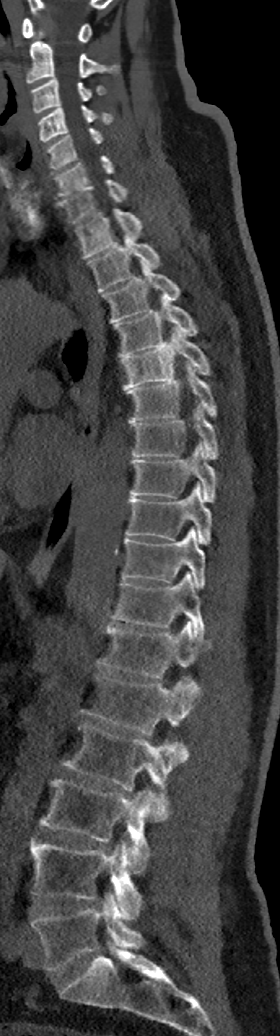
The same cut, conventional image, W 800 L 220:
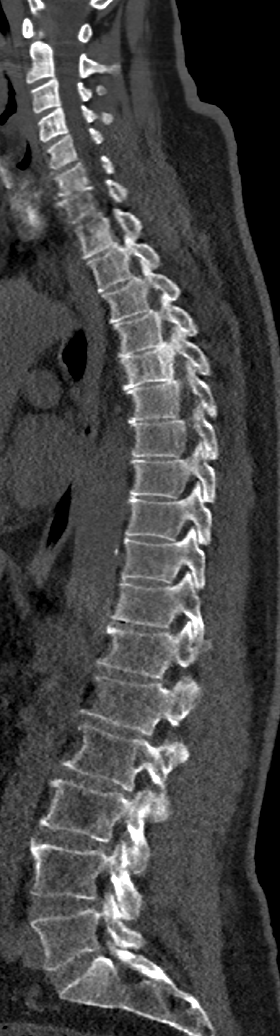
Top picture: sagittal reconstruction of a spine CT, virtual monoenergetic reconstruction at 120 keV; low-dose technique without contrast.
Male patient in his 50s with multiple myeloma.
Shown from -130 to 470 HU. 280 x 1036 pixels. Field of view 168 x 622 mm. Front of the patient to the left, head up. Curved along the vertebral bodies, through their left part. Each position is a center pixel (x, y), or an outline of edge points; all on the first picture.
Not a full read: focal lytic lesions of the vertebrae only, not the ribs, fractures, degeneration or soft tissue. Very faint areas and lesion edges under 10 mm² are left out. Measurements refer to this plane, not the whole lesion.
Levels shown: C1 to L5.
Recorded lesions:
[{"label": "osteolytic lesion", "size": "8 mm", "location": "center (192, 353)"},
{"label": "osteolytic lesion", "size": "12 mm", "location": "center (139, 759)"}]